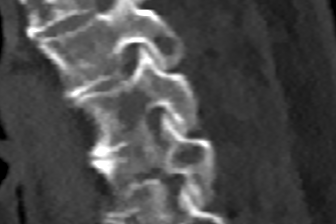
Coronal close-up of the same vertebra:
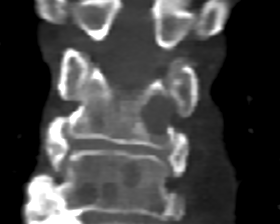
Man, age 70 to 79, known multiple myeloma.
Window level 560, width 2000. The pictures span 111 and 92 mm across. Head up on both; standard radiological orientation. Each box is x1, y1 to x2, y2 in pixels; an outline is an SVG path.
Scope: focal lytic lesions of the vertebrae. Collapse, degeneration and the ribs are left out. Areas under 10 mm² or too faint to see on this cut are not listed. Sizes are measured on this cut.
Sagittal and coronal CT close-ups of one vertebra, monoenergetic 40 keV image; unenhanced low-dose dual-energy scan.
Thoracic spine.
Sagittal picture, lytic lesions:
Partly shown osteolytic lesion, at x1=27 y1=0 x2=50 y2=20.
13 x 10 mm osteolytic lesion, outline M134 92L145 96L147 101L136 116L135 127L125 130V126L119 121L116 100L122 94Z.
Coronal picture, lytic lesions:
13 x 10 mm osteolytic lesion, outline M158 95L166 99L170 105V115L163 134H153L148 131L141 117V111L150 98Z.
7 x 6 mm osteolytic lesion, outline M85 183H90L97 195L89 203L80 200L76 193Z.
6 x 4 mm osteolytic lesion, at x1=103 y1=183 x2=116 y2=200.
8 x 5 mm osteolytic lesion, at x1=124 y1=163 x2=140 y2=186.
5 x 5 mm osteolytic lesion, at x1=150 y1=199 x2=164 y2=213.
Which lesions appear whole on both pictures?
The lesion at x1=116 y1=92 x2=147 y2=130 (sagittal) is the one at x1=141 y1=95 x2=170 y2=134 (coronal): 10 mm front to back, 10 mm side to side, 13 mm tall.